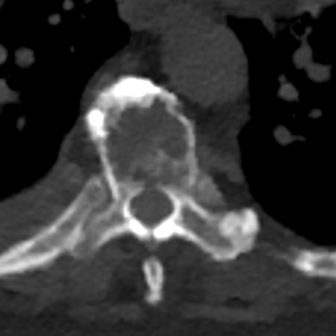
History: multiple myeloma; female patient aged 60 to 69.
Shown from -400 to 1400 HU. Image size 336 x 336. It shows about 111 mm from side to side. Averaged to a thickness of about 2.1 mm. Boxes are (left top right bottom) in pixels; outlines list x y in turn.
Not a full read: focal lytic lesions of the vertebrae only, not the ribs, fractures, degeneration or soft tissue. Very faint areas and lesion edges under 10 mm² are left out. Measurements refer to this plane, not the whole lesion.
Spine CT, axial close-up, virtual monoenergetic reconstruction at 40 keV; non-contrast, dual-layer spectral CT.
The slice lies in the thoracic spine.
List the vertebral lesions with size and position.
- 29 mm focal lytic lesion, outline (155 99 163 102 165 109 181 122 185 130 182 136 185 153 170 157 154 141 147 153 129 165 129 170 142 167 153 176 169 170 173 180 168 184 161 181 147 184 135 181 131 175 117 176 118 165 110 160 106 143 109 130 128 108 144 111).